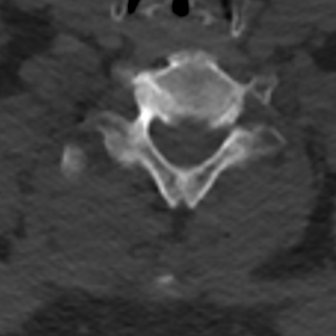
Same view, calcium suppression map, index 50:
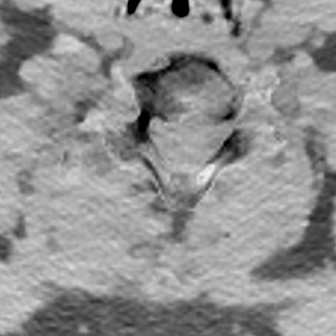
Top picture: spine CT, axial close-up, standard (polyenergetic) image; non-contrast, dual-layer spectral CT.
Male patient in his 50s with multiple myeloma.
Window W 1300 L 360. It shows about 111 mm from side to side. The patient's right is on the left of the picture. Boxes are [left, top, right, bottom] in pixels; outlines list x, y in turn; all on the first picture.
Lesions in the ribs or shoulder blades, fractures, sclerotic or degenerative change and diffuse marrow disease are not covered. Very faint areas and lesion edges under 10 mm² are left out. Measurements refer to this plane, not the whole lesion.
Region: cervical spine.
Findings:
No lytic lesion is recorded on this cut.